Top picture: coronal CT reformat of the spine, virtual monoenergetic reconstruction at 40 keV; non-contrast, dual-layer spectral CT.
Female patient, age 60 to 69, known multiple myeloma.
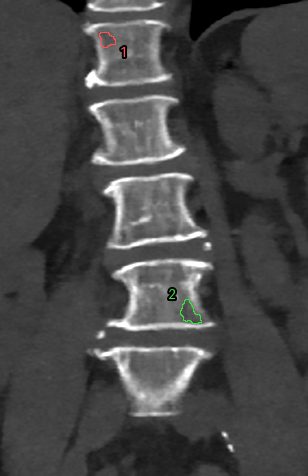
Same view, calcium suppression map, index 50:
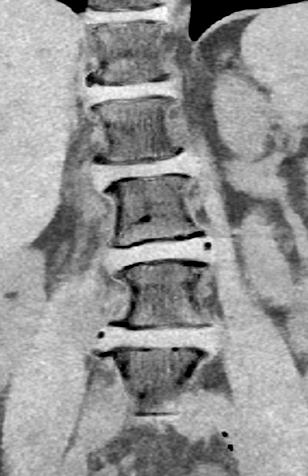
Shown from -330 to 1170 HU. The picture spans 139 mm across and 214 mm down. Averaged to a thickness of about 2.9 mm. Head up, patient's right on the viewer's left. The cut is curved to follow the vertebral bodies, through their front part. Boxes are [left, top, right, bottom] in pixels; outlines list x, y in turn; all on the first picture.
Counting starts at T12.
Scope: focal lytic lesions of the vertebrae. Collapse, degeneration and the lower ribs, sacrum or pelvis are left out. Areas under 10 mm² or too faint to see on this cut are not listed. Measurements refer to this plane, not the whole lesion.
Vertebrae in view: T12 to L5.
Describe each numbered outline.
1. Focal lytic lesion, 8 by 6 mm, at [100, 33, 114, 46].
2. Focal lytic lesion, 12 by 7 mm, at [181, 300, 200, 322].